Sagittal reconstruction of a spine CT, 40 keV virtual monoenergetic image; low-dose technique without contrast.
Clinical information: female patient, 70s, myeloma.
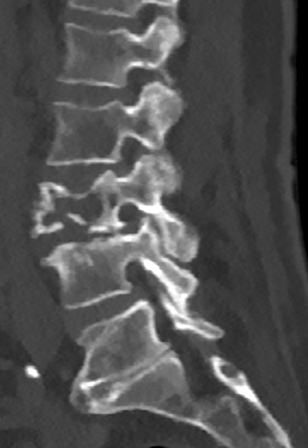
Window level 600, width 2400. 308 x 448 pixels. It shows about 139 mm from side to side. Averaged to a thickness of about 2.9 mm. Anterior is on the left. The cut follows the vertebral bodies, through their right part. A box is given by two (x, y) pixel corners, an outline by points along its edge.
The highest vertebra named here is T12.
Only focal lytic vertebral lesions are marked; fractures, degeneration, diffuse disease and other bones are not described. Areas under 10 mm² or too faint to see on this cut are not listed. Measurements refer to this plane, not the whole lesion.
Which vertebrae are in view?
Levels shown: T12 to L5.
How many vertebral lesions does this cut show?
Three lytic lesions.
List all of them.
Lytic lesion, 20 x 17 mm, outline (99, 118) (115, 134) (113, 147) (103, 157) (100, 157) (94, 152) (88, 152) (82, 157) (81, 151) (83, 146) (80, 145) (82, 137) (77, 128) (80, 126) (84, 128) (88, 123) (91, 125).
Lytic lesion, 8 x 7 mm, at (134, 118)-(149, 133).
Lytic lesion, 28 x 15 mm, seen as 2 separate areas, of which the first was measured, outline (89, 194) (95, 195) (100, 200) (102, 208) (97, 215) (93, 213) (89, 219) (85, 219) (80, 213) (74, 213) (69, 209) (61, 215) (63, 219) (69, 219) (80, 226) (86, 226) (86, 228) (71, 228) (58, 219) (46, 225) (42, 222) (47, 214) (57, 211) (55, 208) (56, 198) (71, 198) (76, 202) (86, 198) and (108, 196)-(115, 206).